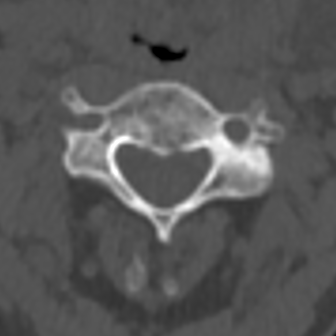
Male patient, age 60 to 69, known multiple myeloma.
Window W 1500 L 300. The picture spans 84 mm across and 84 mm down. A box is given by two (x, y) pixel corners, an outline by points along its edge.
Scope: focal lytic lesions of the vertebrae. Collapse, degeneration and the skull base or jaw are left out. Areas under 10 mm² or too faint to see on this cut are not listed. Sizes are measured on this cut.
Transverse CT image centered on the spine, conventional image; low-dose, no contrast.
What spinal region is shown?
Region: cervical spine.
Vertebra: (62, 83)-(283, 241).
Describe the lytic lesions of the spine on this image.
No focal lytic lesion is marked on this image.